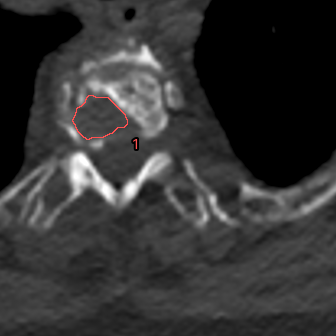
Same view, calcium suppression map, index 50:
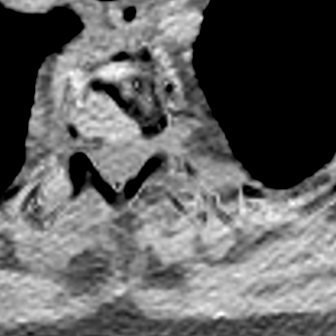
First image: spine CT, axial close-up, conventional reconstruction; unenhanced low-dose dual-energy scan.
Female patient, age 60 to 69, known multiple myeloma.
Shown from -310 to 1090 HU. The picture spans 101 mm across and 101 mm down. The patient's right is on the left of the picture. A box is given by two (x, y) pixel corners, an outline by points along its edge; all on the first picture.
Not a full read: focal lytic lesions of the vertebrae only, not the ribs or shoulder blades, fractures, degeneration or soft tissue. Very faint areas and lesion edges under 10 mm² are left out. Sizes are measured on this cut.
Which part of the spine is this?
Region: thoracic spine.
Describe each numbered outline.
1. 1.6 x 1.3 cm focal osteolytic lesion, at (73, 96)-(126, 138).